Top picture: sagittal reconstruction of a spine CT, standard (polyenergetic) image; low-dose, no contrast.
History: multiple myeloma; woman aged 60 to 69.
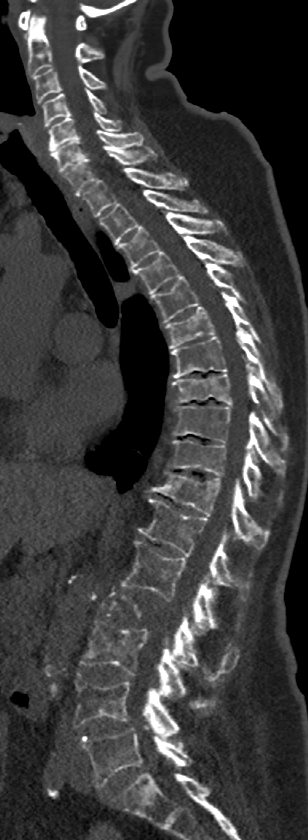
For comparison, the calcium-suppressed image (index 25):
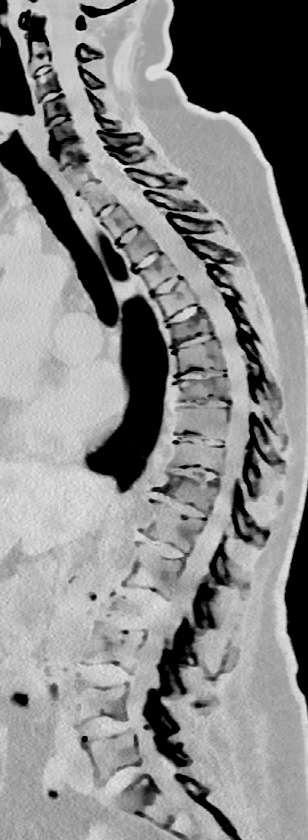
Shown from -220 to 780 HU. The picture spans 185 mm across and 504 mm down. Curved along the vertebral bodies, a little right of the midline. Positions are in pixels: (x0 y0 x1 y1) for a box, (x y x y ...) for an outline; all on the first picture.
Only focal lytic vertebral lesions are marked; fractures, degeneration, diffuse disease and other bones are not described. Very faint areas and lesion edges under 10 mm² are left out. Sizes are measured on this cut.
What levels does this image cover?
Levels shown: C1 to L5.
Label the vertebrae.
C1: (19 11 85 29)
C2: (27 16 103 75)
C3: (34 66 105 102)
C4: (43 89 106 126)
C5: (48 111 120 151)
C6: (51 130 142 171)
C7: (64 146 156 195)
T1: (83 168 187 216)
T2: (100 190 206 243)
T3: (119 212 224 267)
T4: (134 237 243 292)
T5: (152 263 242 321)
T6: (166 293 257 348)
T7: (172 329 278 405)
T8: (173 371 288 446)
T9: (174 405 285 475)
T10: (169 439 261 497)
T11: (151 473 269 548)
T12: (139 499 251 590)
L1: (121 541 214 633)
L2: (102 589 238 677)
L3: (81 622 214 704)
L4: (75 676 200 738)
L5: (83 729 190 786)
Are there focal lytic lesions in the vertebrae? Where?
- Focal osteolytic lesion, 0.7 x 0.6 cm, at (32 42 41 53).
- Focal osteolytic lesion, 0.9 x 0.6 cm, at (33 57 46 66).
- Focal osteolytic lesion, 1.3 x 0.5 cm, at (37 75 45 95).
- Focal osteolytic lesion, 0.6 x 0.4 cm, at (60 155 67 163).
- Focal osteolytic lesion, 1.2 x 0.5 cm, at (108 219 119 235).
- Focal osteolytic lesion, 1.3 x 0.8 cm, at (141 271 160 286).
- Focal osteolytic lesion, 1.2 x 0.6 cm, at (159 297 173 315).
- Focal osteolytic lesion, 1.1 x 0.8 cm, at (135 568 150 585).
- Focal osteolytic lesion, 0.8 x 0.5 cm, at (111 633 123 640).